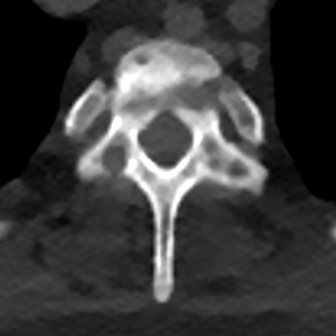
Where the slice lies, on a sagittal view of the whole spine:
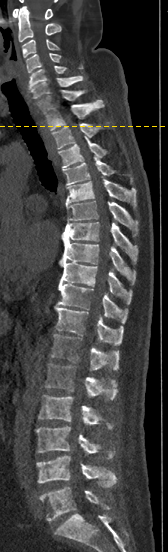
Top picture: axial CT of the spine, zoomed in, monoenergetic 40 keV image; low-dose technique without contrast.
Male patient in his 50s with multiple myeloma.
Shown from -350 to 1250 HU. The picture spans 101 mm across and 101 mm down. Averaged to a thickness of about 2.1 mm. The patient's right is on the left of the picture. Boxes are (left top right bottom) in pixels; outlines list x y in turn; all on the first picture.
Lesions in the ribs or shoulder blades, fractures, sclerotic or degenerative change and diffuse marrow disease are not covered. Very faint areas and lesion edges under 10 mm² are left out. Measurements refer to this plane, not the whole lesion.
Levels in the slice: T1 and T2.
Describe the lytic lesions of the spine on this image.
Focal lytic lesion, 7 x 6 mm, at (105 146 124 168).
In all, one focal lytic lesion on this image.